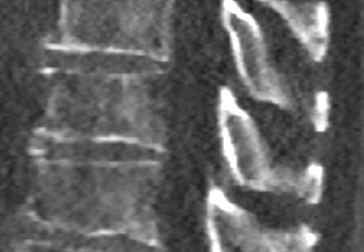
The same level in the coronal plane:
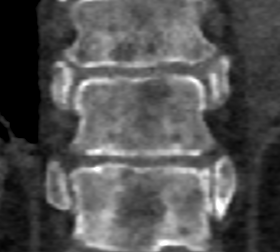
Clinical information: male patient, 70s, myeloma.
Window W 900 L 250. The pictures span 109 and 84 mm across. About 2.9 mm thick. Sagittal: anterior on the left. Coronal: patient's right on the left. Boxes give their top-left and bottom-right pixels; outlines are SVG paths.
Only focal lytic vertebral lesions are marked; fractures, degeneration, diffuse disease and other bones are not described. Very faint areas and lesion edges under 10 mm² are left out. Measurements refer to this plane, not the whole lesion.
Spine CT, one level in sagittal and coronal reformats, standard (polyenergetic) image; unenhanced low-dose dual-energy scan.
Thoracic spine.
The pictures are centered on T10. Also in view: T8, T9, T11 and T12.
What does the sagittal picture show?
8 x 4 mm osteolytic lesion, at x1=55 y1=73 x2=76 y2=93. 8 x 6 mm osteolytic lesion, at x1=146 y1=75 x2=167 y2=98. Osteolytic lesion, 5 x 4 mm, at x1=74 y1=166 x2=89 y2=179.
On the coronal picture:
7 x 5 mm osteolytic lesion, at x1=113 y1=44 x2=136 y2=60. Osteolytic lesion, 10 x 7 mm, at x1=138 y1=82 x2=169 y2=107; about 40 HU inside.
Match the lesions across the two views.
Sagittal x1=146 y1=75 x2=167 y2=98 matches coronal x1=138 y1=82 x2=169 y2=107; AP 6 mm, transverse 9 mm, craniocaudal 8 mm.